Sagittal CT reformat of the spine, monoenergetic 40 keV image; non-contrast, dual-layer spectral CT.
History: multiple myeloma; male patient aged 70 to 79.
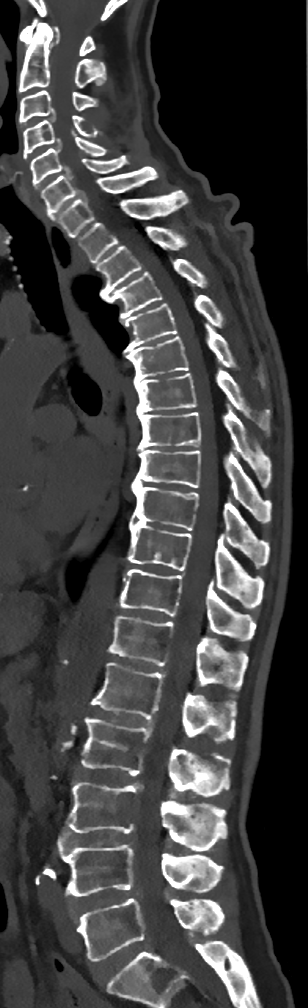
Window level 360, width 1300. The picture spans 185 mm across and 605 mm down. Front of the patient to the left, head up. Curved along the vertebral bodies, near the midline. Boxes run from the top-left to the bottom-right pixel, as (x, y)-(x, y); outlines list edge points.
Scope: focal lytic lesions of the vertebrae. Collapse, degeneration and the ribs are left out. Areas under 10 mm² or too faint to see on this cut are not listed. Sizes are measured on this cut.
The image shows C1 to L5.
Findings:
14 x 9 mm focal lytic lesion, at (28, 56)-(43, 78). Focal lytic lesion, 9 x 4 mm, at (42, 97)-(48, 111). Focal lytic lesion, 10 x 5 mm, at (42, 124)-(51, 139). 8 x 4 mm focal lytic lesion, at (60, 182)-(69, 193). 9 x 4 mm focal lytic lesion, at (77, 206)-(88, 217). Focal lytic lesion, 16 x 6 mm, at (137, 529)-(147, 554). 10 x 7 mm focal lytic lesion, at (120, 620)-(132, 634). Focal lytic lesion, 22 x 11 mm, outline (127, 792) (131, 792) (134, 794) (134, 803) (132, 805) (131, 813) (129, 816) (128, 826) (126, 827) (121, 826) (119, 823) (117, 816) (118, 802) (116, 799) (118, 795).
In all, eight focal lytic lesions on this image. The largest measures 22 x 11 mm.